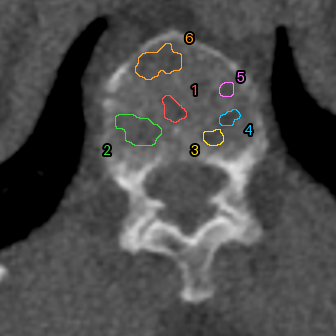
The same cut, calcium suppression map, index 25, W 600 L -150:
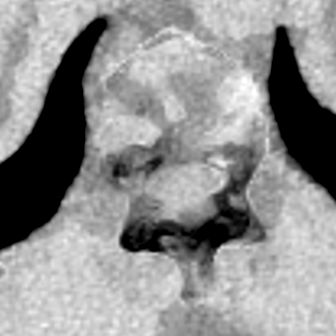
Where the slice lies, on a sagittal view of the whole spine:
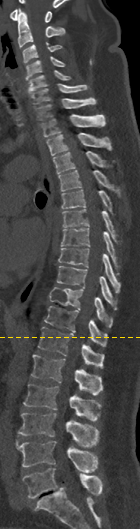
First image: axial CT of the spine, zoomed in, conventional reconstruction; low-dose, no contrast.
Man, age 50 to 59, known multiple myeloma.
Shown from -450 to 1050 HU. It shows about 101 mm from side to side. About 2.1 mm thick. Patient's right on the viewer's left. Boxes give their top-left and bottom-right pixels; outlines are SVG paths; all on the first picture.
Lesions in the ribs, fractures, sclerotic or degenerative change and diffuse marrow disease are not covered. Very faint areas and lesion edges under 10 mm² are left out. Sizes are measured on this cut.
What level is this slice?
Levels in the slice: T11 and T12.
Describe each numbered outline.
1. Focal osteolytic lesion, 0.8 x 0.5 cm, at x1=163 y1=96 x2=185 y2=121.
2. Focal osteolytic lesion, 1.4 x 0.8 cm, at x1=116 y1=115 x2=160 y2=144.
3. Focal osteolytic lesion, 0.6 x 0.4 cm, at x1=204 y1=130 x2=222 y2=144.
4. Focal osteolytic lesion, 0.6 x 0.4 cm, at x1=220 y1=110 x2=239 y2=124.
5. Focal osteolytic lesion, 0.5 x 0.4 cm, at x1=220 y1=83 x2=232 y2=95.
6. Focal osteolytic lesion, 1.4 x 0.8 cm, at x1=136 y1=44 x2=180 y2=78.